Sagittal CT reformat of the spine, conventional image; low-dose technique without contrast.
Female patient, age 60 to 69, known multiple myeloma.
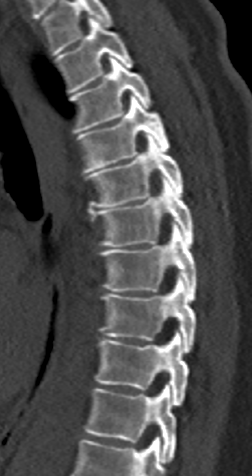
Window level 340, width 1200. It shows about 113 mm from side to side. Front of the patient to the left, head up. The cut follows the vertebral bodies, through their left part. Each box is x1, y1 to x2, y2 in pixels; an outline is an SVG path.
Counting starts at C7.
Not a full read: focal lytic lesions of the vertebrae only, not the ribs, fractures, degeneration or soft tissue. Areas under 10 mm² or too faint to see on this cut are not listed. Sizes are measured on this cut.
Vertebrae in view: C7 to T11.
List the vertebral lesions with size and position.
No focal lytic lesion is marked on this image.